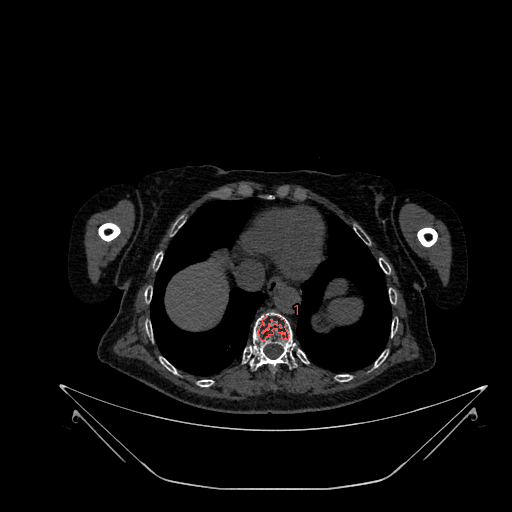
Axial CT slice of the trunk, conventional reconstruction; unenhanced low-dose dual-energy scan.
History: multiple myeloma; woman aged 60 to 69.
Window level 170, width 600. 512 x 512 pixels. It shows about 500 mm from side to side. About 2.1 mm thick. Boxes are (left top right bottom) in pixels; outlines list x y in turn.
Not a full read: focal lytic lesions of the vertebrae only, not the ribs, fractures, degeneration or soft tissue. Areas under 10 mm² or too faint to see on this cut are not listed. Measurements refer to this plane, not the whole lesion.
The slice lies in the thoracic spine.
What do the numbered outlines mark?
1. Focal osteolytic lesion, 30 by 23 mm, at (259 316 287 339).